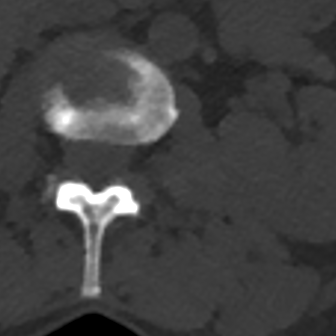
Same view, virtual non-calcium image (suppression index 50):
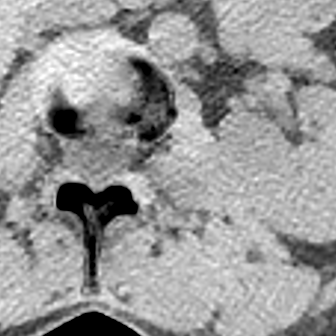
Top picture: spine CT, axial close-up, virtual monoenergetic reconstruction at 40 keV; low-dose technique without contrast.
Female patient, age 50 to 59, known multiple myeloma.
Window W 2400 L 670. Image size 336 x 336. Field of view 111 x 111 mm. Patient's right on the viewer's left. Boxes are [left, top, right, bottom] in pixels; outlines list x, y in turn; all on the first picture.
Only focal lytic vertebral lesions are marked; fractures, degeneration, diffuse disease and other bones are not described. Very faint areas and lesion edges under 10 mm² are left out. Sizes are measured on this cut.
Region: lumbar spine.
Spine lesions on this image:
No lytic lesion is recorded on this cut.